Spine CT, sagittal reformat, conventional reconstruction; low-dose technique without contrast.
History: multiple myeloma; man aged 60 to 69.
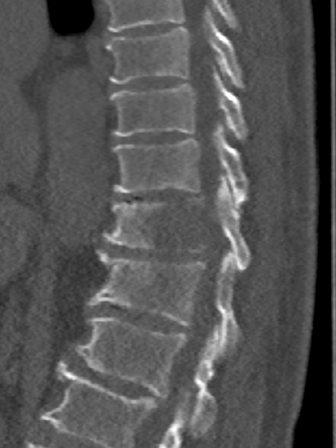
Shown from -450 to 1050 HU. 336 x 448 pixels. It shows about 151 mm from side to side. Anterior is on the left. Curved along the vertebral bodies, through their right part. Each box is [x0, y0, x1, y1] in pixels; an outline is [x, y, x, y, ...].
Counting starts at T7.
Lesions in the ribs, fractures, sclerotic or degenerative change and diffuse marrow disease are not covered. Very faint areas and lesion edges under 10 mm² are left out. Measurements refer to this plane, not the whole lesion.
Levels shown: T7 to L2.
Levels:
T7: [105, 0, 239, 31]
T8: [107, 12, 243, 87]
T9: [110, 73, 247, 139]
T10: [114, 130, 247, 206]
T11: [103, 177, 250, 269]
T12: [88, 251, 241, 355]
L1: [75, 317, 217, 435]
L2: [41, 362, 184, 447]
Lesions:
2.7 x 2.0 cm focal lytic lesion, outline [178, 203, 184, 203, 188, 208, 195, 207, 192, 226, 197, 247, 156, 247, 153, 243, 154, 234, 150, 231, 147, 235, 142, 233, 143, 229, 148, 231, 151, 228, 146, 220, 147, 217, 158, 209]; attenuation near 40 HU.
Summary: one focal lytic lesion.